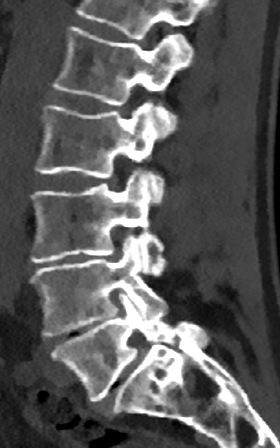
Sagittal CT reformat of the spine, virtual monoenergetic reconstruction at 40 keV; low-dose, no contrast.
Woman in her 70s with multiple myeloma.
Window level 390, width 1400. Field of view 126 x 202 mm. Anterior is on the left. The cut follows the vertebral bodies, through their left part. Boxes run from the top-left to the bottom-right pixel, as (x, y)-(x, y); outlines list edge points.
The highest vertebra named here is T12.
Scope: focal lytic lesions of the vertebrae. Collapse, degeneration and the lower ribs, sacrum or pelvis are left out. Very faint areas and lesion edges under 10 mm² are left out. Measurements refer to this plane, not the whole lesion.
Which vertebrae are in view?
Levels shown: T12 to L5.
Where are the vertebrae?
T12: (77, 0)-(212, 38); L1: (53, 27)-(193, 135); L2: (35, 103)-(162, 200); L3: (31, 169)-(164, 275); L4: (31, 235)-(167, 334); L5: (53, 298)-(204, 400)
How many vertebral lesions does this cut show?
Three lytic lesions.
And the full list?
Lytic lesion, 17 x 9 mm, at (75, 47)-(94, 82).
Lytic lesion, 7 x 4 mm, at (53, 139)-(61, 154).
Lytic lesion, 12 x 6 mm, at (103, 343)-(116, 368).